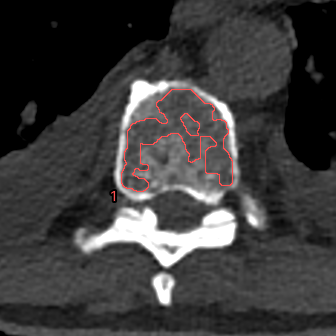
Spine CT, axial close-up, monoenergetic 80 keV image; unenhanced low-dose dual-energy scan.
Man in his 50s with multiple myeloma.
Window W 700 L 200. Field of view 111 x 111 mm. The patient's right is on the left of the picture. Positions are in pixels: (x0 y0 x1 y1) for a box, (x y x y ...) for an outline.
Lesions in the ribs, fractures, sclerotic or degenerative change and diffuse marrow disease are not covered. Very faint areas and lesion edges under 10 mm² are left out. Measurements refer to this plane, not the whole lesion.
Thoracic spine.
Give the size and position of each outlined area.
1. 39 mm focal lytic lesion, outline (172 90 190 90 204 104 211 105 213 121 225 123 227 132 222 148 231 161 229 184 220 182 219 173 206 171 206 151 217 142 210 135 200 135 199 157 191 161 178 132 161 135 152 143 140 142 139 163 147 168 135 167 131 174 143 179 147 186 137 190 123 184 128 131 133 124 146 119 166 124 168 119 157 103).